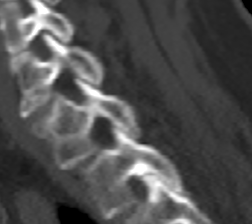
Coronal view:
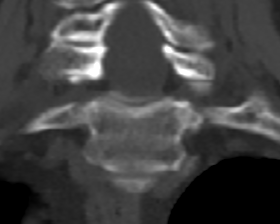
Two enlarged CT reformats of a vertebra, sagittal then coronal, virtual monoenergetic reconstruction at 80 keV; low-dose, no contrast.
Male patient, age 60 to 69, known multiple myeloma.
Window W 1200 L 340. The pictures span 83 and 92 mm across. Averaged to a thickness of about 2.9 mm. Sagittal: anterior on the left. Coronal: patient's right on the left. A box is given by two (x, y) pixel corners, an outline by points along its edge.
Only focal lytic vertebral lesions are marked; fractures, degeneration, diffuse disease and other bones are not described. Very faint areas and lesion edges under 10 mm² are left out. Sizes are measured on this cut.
The pictures show the cervical and thoracic spine.
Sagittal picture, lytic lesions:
- 5 x 3 mm focal osteolytic lesion, at (61, 147)-(74, 158).
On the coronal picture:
- 7 x 4 mm focal osteolytic lesion, at (156, 148)-(176, 162).
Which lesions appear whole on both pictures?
Sagittal (61, 147)-(74, 158) matches coronal (156, 148)-(176, 162); AP 4 mm, transverse 7 mm, craniocaudal 5 mm.